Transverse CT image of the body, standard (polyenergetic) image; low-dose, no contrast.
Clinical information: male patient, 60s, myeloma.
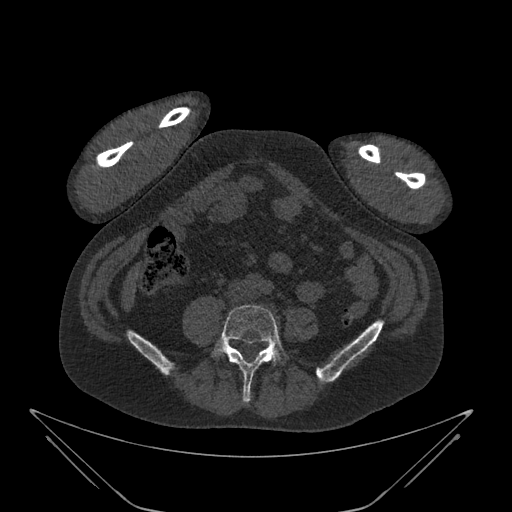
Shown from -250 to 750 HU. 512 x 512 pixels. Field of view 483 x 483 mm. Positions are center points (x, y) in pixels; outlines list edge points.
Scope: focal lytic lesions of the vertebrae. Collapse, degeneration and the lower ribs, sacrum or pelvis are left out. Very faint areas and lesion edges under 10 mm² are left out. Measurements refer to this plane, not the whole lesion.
Region: lumbar spine.
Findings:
| Label | Size on this cut | Position |
|---|---|---|
| lytic lesion | 18 x 11 mm, about 20 HU inside | center (251, 334) |